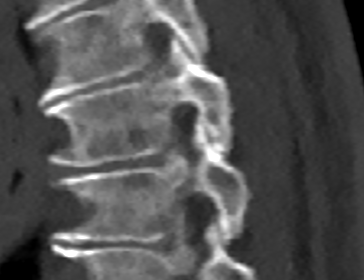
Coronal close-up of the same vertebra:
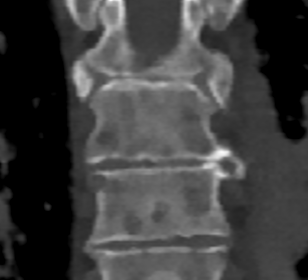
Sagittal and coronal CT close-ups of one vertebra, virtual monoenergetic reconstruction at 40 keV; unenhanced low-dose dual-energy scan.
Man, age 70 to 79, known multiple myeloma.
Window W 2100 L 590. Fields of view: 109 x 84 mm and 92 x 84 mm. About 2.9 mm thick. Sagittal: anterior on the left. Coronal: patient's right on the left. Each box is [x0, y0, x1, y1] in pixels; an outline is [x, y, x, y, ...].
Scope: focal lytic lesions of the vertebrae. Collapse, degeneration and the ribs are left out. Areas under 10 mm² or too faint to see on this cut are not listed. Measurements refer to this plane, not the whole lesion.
Region: thoracic spine.
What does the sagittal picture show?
| Finding | Size | Location |
|---|---|---|
| focal lytic lesion | 5 by 4 mm | [129, 129, 142, 143] |
| focal lytic lesion | 6 by 3 mm | [130, 175, 148, 184] |
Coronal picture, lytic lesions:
| Finding | Size | Location |
|---|---|---|
| focal lytic lesion | 7 by 4 mm | [96, 131, 118, 146] |
| focal lytic lesion | 5 by 4 mm | [126, 218, 139, 234] |
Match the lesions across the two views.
Sagittal [129, 129, 142, 143] matches coronal [96, 131, 118, 146]; AP 4 mm, transverse 7 mm, craniocaudal 5 mm.